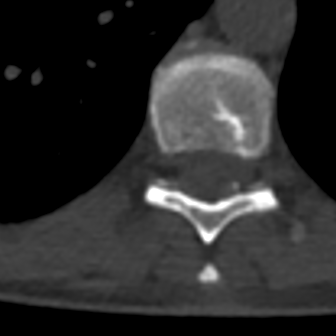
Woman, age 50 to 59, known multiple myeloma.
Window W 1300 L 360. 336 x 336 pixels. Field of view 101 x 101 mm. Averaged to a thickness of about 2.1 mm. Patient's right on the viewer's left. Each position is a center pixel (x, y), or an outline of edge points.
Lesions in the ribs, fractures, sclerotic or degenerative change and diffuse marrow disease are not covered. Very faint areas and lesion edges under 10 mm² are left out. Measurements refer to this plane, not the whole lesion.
Axial CT of the spine, zoomed in, conventional image; unenhanced low-dose dual-energy scan.
Region: thoracic spine.
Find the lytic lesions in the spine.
No focal lytic lesion is marked on this image.